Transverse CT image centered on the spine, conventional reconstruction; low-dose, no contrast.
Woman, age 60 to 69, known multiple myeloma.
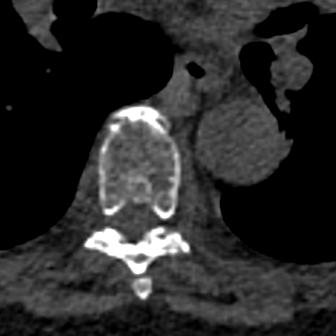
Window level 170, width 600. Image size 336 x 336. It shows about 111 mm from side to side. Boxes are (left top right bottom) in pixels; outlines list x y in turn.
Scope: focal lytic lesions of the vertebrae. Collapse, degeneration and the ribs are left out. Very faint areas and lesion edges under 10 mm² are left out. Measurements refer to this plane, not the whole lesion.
Thoracic spine.
The slice cuts parts of T6 and T7.
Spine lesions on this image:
Focal lytic lesion, 8 mm, at (149 171 171 190).
Summary: one focal lytic lesion.